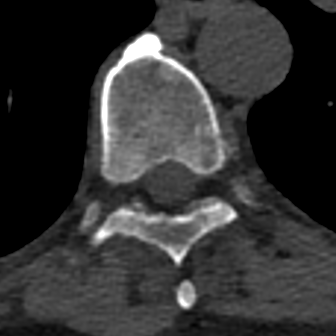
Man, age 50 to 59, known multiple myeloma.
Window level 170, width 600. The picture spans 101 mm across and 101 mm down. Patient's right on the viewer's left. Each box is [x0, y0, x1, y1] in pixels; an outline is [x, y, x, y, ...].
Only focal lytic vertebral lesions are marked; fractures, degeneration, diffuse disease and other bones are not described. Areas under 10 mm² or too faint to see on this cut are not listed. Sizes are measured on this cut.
Spine CT, axial close-up, virtual monoenergetic reconstruction at 80 keV; non-contrast, dual-layer spectral CT.
Thoracic spine.
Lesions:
Osteolytic lesion, 9 x 7 mm, at [133, 62, 156, 89].
Total: one osteolytic lesion.